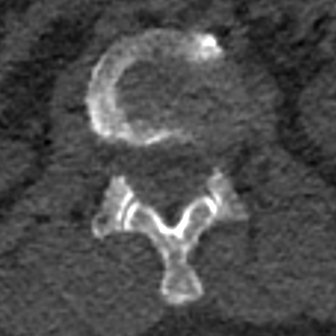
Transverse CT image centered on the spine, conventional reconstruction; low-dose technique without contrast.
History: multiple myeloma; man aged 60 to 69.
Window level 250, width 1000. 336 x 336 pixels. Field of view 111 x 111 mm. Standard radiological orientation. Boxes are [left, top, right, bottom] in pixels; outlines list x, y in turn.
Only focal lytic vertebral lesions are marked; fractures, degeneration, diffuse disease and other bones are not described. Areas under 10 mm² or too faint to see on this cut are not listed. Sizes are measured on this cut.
The slice lies in the lumbar spine.
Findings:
No focal lytic lesion is marked on this image.